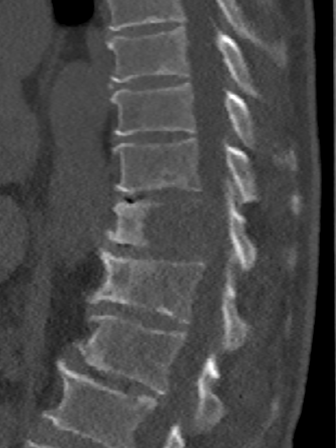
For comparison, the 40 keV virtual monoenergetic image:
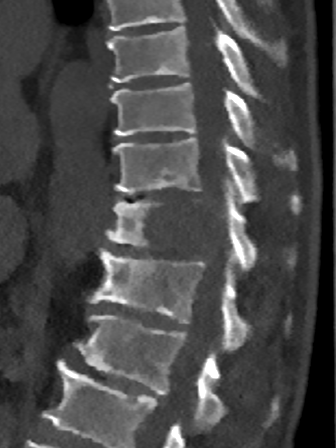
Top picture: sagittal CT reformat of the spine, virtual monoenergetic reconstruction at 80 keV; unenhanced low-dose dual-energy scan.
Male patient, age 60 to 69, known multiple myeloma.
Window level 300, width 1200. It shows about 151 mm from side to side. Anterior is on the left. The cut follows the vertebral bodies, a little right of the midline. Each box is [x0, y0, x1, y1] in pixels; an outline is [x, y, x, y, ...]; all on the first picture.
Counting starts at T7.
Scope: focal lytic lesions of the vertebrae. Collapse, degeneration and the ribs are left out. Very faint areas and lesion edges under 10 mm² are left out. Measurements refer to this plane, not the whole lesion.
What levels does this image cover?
The image shows T7 to L2.
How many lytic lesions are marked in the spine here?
Two focal lytic lesions.
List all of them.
- Focal lytic lesion, 2.7 x 2.0 cm, outline [181, 201, 191, 201, 195, 208, 195, 230, 191, 238, 193, 243, 151, 245, 142, 230, 146, 226, 144, 219, 151, 212, 151, 208].
- Focal lytic lesion, 0.6 x 0.3 cm, at [114, 271, 124, 280].